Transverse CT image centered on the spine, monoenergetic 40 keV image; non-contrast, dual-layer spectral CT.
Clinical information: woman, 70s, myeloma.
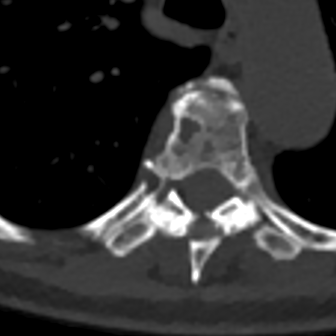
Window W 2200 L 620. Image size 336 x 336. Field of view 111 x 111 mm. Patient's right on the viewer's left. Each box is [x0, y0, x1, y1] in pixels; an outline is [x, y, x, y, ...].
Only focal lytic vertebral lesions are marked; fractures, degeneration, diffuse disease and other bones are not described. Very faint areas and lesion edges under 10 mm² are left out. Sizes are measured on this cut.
Thoracic spine.
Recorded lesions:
Focal lytic lesion, 8 mm, at [180, 118, 200, 143]. 7 mm focal lytic lesion, at [201, 141, 213, 161].
Total: two focal lytic lesions.